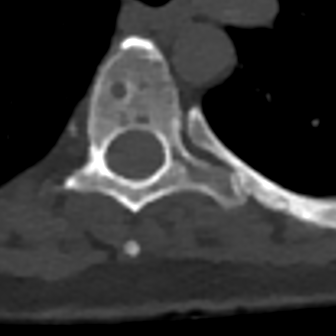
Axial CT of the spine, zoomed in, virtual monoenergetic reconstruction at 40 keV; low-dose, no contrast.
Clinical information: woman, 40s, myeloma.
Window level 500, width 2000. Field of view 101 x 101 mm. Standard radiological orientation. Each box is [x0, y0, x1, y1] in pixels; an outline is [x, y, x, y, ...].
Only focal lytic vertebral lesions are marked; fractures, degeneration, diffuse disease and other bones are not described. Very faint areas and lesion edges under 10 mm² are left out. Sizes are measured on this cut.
Region: thoracic spine.
Level: T6.
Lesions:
Osteolytic lesion, 5 mm, at [110, 81, 126, 97].